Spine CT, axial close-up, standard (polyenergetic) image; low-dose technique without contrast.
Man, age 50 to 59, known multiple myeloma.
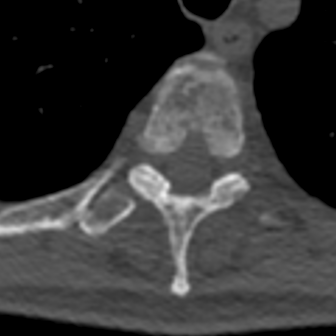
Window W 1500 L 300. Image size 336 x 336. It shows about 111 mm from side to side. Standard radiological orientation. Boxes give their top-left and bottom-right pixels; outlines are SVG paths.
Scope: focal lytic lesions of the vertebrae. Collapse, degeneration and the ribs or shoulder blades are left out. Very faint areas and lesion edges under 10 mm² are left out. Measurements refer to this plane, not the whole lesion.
Region: thoracic spine.
Vertebra: x1=130 y1=65 x2=248 y2=294.
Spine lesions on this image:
Focal osteolytic lesion, 12 x 6 mm, outline M201 85L204 89L196 97L195 103L189 104L184 109L172 105V97L175 94L180 93L186 96L192 88Z.